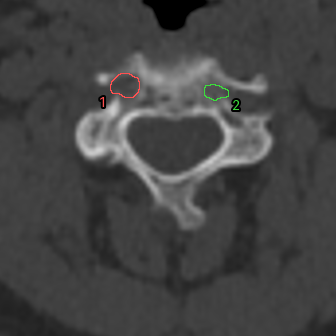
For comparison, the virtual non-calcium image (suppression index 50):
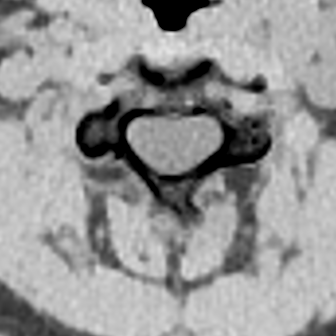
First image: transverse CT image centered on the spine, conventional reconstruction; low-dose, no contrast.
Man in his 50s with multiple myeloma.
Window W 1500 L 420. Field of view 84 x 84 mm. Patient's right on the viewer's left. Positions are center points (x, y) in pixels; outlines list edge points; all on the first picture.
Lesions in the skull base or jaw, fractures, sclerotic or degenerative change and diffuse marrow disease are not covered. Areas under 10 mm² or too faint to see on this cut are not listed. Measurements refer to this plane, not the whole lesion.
Region: cervical spine.
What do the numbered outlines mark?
1. Osteolytic lesion, 7 x 6 mm, at center (124, 85).
2. Osteolytic lesion, 6 x 3 mm, at center (216, 92).